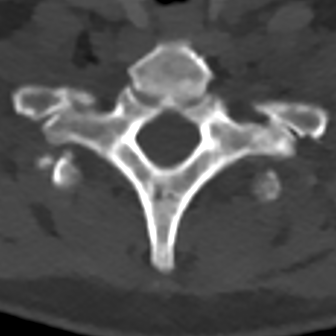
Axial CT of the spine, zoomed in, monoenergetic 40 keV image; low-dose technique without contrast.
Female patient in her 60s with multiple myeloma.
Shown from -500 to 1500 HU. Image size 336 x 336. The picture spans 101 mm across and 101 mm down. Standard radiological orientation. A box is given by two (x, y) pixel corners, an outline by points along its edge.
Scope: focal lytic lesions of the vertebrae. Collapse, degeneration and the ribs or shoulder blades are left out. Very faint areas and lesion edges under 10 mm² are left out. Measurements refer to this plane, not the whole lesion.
Cervical and thoracic spine.
Vertebra: (43, 88)-(292, 271).
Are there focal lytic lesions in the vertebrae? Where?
No focal lytic lesion is marked on this image.